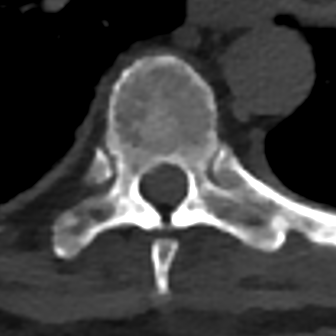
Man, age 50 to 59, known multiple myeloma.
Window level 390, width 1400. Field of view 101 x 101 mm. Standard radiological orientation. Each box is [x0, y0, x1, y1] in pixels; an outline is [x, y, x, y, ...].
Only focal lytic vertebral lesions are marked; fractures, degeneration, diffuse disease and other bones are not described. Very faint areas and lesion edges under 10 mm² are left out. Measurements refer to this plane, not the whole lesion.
Transverse CT image centered on the spine, monoenergetic 40 keV image; low-dose, no contrast.
Thoracic spine.
The vertebra's cross-section is at [54, 53, 284, 257].
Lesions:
11 x 4 mm focal lytic lesion, outline [119, 113, 130, 121, 129, 129, 141, 136, 137, 146, 133, 146, 121, 131, 121, 125, 116, 119].
In all, one focal lytic lesion on this image.